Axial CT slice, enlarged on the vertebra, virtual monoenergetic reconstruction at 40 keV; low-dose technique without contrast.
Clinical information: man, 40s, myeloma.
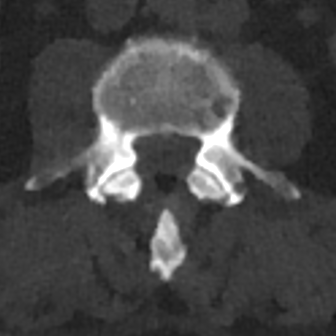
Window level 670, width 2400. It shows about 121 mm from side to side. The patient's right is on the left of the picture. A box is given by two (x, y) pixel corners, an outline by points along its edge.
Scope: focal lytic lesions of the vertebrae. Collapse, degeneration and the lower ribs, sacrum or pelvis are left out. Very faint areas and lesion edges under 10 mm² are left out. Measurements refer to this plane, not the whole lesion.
Lumbar spine.
The vertebra's cross-section is at (25, 39)-(299, 203).
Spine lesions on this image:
No lytic lesion is recorded on this cut.